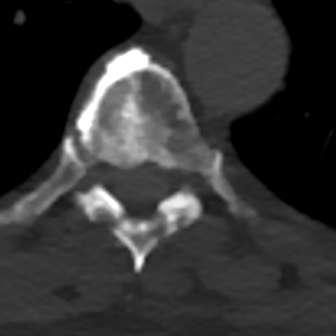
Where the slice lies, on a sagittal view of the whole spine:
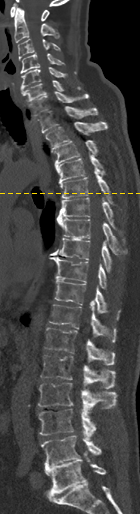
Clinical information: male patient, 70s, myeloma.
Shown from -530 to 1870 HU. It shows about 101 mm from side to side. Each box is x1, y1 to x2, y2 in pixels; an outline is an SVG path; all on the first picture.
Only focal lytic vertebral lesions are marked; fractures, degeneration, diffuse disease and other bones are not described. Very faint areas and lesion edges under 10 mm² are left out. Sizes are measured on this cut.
Top picture: transverse CT image centered on the spine, virtual monoenergetic reconstruction at 40 keV; non-contrast, dual-layer spectral CT.
The slice cuts parts of T5 and T6.
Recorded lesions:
Focal osteolytic lesion, 21 mm, outline M145 72L159 81L160 91L169 95L168 102L178 107L176 117L188 124L182 131L171 128L161 112L145 99L141 90V77Z.
In all, one focal osteolytic lesion on this image.